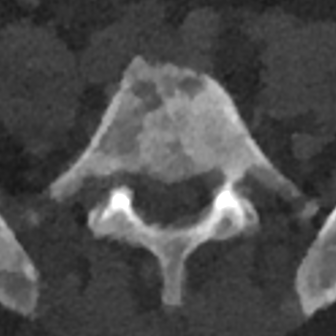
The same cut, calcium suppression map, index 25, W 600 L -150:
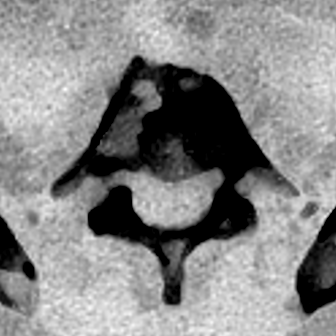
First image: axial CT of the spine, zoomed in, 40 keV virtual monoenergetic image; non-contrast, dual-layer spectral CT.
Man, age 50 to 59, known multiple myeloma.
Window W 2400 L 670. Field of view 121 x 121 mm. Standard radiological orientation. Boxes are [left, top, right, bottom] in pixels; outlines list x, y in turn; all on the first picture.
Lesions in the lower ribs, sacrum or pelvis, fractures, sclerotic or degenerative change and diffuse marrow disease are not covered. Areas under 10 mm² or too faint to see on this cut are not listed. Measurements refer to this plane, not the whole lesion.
Region: lumbar spine.
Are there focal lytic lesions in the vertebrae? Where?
12 x 8 mm osteolytic lesion, in 2 parts (size of the first), [132, 82, 161, 111] and [179, 77, 199, 91].
Summary: one osteolytic lesion.